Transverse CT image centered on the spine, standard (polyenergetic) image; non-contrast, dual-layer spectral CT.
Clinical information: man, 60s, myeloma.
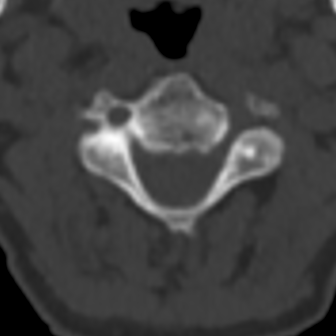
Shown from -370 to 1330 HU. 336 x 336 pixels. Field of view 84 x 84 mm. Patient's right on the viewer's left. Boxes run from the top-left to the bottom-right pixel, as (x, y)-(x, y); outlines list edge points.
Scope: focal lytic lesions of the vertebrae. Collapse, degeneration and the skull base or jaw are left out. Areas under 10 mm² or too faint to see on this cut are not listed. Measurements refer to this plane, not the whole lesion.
Cervical spine.
Vertebra: (79, 73)-(279, 232).
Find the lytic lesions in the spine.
[{"label": "focal osteolytic lesion", "size": "10 mm", "location": "outline (170, 86) (191, 93) (191, 98) (172, 99) (164, 106) (156, 106) (156, 100)"}]